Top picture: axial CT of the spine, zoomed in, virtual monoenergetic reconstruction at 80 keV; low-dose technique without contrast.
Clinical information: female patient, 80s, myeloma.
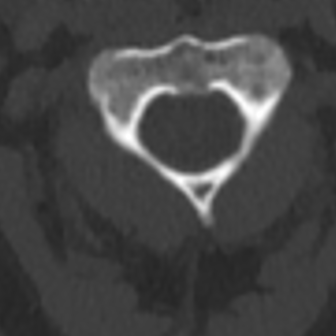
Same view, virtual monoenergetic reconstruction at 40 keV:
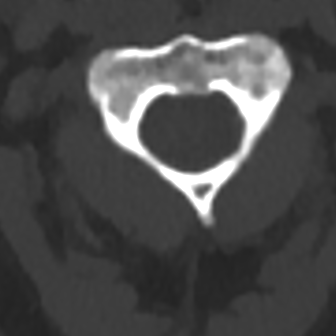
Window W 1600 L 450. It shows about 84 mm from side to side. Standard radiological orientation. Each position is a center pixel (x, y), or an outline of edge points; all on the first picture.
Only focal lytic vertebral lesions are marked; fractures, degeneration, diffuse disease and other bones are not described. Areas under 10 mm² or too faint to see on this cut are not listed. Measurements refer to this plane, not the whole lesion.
Level: C2.
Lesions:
No lytic lesion was outlined on this cut.